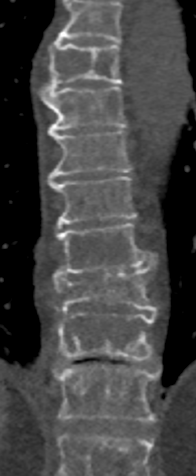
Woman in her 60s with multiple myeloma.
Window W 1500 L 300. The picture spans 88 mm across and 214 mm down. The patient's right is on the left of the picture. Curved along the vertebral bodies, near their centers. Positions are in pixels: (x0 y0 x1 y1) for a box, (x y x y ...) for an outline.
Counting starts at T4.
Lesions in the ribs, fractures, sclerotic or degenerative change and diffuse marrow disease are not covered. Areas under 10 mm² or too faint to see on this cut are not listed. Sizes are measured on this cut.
Spine CT, coronal reformat, conventional reconstruction; low-dose technique without contrast.
Levels shown: T4 to L1.
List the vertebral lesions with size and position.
Lytic lesion, 10 x 6 mm, at (102 7 114 27). 26 x 12 mm lytic lesion, at (56 50 112 77). Lytic lesion, 5 x 3 mm, at (61 105 71 112). Lytic lesion, 10 x 6 mm, at (106 93 118 114). 5 x 3 mm lytic lesion, at (76 197 84 207). Lytic lesion, 28 x 15 mm, outline (99 233 102 233 105 239 110 239 118 233 122 234 129 245 127 261 116 264 107 262 92 264 86 260 81 268 72 265 69 253 70 238 73 235 83 237). 9 x 5 mm lytic lesion, at (118 282 133 297). 38 x 17 mm lytic lesion, outline (88 314 111 315 126 321 140 319 146 324 146 329 139 329 131 342 123 348 114 347 107 338 99 348 86 350 80 339 73 335 71 339 75 349 70 351 65 341 65 320). Lytic lesion, 8 x 5 mm, at (89 382 103 397). Lytic lesion, 8 x 4 mm, at (130 380 138 396). Partly visible lytic lesion, seen as 3 separate areas, (91 449 133 475), (63 440 87 475) and (132 446 142 459).
In all, eleven lytic lesions on this image.